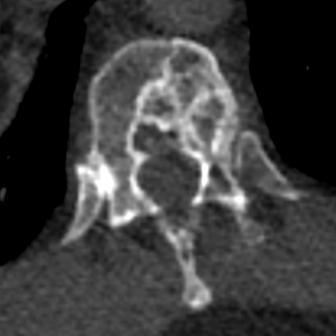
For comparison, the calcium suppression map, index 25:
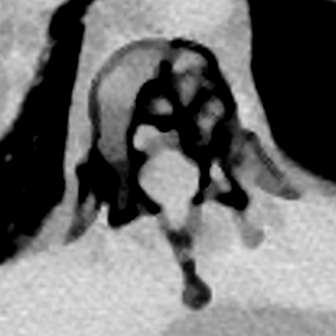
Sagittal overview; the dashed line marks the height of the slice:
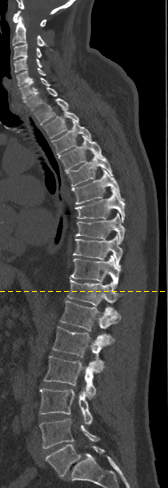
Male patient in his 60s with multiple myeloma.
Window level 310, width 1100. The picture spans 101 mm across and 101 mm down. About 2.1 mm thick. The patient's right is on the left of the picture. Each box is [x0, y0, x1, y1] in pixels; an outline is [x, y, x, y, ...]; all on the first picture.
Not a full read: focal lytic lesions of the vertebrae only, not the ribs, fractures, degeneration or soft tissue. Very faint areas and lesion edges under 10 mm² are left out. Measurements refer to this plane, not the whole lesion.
Top picture: axial CT of the spine, zoomed in, conventional image; unenhanced low-dose dual-energy scan.
Levels in the slice: T10 and T11.
T11 lies at [88, 37, 263, 245].
Findings:
0.9 x 0.6 cm osteolytic lesion, at [134, 125, 162, 147]. 0.9 x 0.4 cm osteolytic lesion, at [173, 54, 198, 72].
Summary: two osteolytic lesions.